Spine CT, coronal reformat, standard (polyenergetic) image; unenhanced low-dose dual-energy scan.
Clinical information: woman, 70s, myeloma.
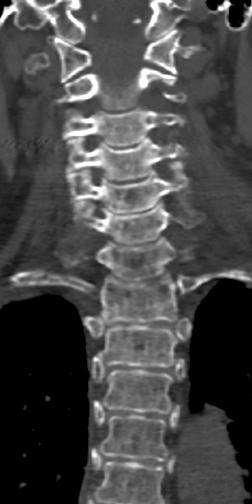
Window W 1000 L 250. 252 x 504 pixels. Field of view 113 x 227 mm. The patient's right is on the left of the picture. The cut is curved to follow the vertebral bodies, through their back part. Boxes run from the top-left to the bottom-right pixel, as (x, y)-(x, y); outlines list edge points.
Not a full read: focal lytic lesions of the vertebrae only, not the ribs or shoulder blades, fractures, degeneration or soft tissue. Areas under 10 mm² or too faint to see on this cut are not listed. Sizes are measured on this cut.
Vertebrae in view: C1 to T5.
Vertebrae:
C1: (25, 31)-(200, 81)
C2: (54, 67)-(185, 104)
C3: (64, 109)-(183, 144)
C4: (67, 139)-(184, 179)
C5: (66, 164)-(189, 212)
C6: (72, 201)-(202, 243)
C7: (58, 239)-(192, 279)
T1: (100, 274)-(177, 322)
T2: (100, 326)-(176, 366)
T3: (102, 370)-(172, 412)
T4: (100, 416)-(168, 460)
T5: (94, 462)-(164, 503)
Recorded lesions:
| Label | Size on this cut | Position |
|---|---|---|
| focal lytic lesion | 6 mm | (113, 424)-(121, 437) |